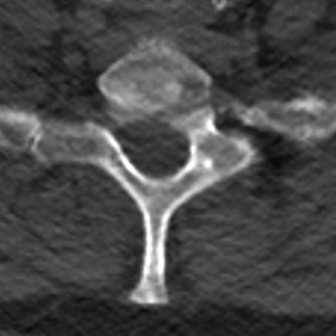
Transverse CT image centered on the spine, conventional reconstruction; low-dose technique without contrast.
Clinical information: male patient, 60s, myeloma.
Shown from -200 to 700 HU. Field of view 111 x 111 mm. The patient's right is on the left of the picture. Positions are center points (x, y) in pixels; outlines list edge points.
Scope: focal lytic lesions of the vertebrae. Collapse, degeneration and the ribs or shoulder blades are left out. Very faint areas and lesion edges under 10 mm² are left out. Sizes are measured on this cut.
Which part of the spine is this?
The slice lies in the cervical and thoracic spine.
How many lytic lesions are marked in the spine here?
One osteolytic lesion.
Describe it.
- Osteolytic lesion, 9 x 7 mm, at center (190, 88); mean about 80 HU.